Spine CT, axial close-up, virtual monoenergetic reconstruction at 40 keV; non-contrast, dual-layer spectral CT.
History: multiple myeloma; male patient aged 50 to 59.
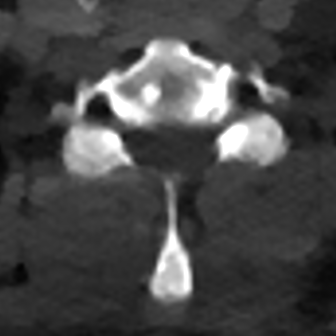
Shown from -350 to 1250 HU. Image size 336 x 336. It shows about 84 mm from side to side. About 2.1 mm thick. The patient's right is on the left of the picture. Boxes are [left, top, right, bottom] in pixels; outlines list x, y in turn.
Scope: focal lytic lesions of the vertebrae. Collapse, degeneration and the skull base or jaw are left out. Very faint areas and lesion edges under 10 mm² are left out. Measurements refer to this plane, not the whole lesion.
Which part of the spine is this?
Region: cervical spine.
The slice cuts parts of C5 and C6.
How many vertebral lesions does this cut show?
One focal osteolytic lesion.
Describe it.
- Focal osteolytic lesion, 7 x 6 mm, outline [167, 72, 183, 81, 183, 89, 177, 98, 161, 96, 161, 82].